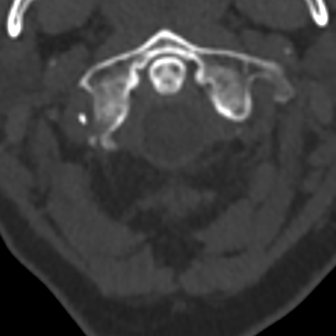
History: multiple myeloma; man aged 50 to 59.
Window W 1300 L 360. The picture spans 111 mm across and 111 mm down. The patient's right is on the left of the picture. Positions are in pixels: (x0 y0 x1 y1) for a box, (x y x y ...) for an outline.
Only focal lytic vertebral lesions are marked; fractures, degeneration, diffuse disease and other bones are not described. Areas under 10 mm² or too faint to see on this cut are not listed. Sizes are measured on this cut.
Axial CT slice, enlarged on the vertebra, conventional image; low-dose technique without contrast.
The slice cuts parts of C1 and C2.
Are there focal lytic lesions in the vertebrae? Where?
No lytic lesion was outlined on this cut.